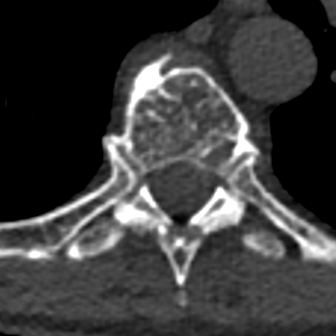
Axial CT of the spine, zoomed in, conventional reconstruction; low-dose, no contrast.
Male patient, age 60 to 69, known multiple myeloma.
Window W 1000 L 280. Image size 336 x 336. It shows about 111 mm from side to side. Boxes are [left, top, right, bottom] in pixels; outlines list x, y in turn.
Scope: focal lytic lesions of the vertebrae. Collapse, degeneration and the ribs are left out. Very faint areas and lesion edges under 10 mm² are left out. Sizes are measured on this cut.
Thoracic spine.
The slice cuts parts of T6 and T7.
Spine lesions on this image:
| Finding | Size | Location |
|---|---|---|
| focal lytic lesion | 4 x 3 mm | [135, 143, 145, 153] |
| focal lytic lesion | 11 x 6 mm | outline [190, 89, 200, 89, 206, 95, 190, 108, 183, 106, 177, 111, 176, 106, 182, 102, 182, 94] |
| focal lytic lesion | 15 x 8 mm | outline [222, 104, 234, 117, 234, 123, 230, 126, 222, 121, 215, 127, 207, 129, 201, 138, 195, 138, 197, 120, 207, 110, 216, 115] |
| focal lytic lesion | 10 x 5 mm | [209, 143, 233, 165] |